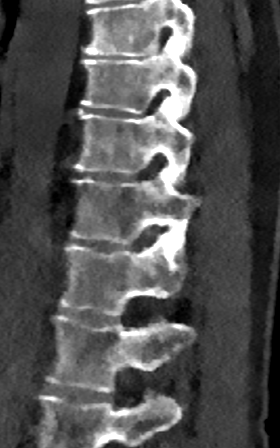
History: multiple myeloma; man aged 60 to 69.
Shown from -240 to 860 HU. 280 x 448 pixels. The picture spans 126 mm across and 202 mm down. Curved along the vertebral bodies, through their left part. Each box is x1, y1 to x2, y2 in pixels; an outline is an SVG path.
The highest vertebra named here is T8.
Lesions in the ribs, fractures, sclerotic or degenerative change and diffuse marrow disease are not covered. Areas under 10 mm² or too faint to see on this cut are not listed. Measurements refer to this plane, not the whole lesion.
Spine CT, sagittal reformat, monoenergetic 40 keV image; non-contrast, dual-layer spectral CT.
Levels shown: T8 to L2.
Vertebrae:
T8: x1=84 y1=0 x2=193 y2=55
T9: x1=83 y1=38 x2=195 y2=118
T10: x1=75 y1=99 x2=193 y2=182
T11: x1=70 y1=169 x2=195 y2=257
T12: x1=60 y1=234 x2=185 y2=314
L1: x1=47 y1=316 x2=195 y2=391
L2: x1=39 y1=393 x2=180 y2=447
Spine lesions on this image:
[{"label": "lytic lesion", "size": "4 x 3 mm", "location": "x1=82 y1=183 x2=88 y2=192"},
{"label": "lytic lesion", "size": "8 x 5 mm", "location": "x1=121 y1=187 x2=132 y2=203"},
{"label": "lytic lesion", "size": "partly shown", "location": "outline M58 421H63V424L66 427H69L71 423H76L80 426L97 427H85L82 429L80 435L87 439V443L84 447H67V442L61 437L54 438V436H62L66 439L71 437L67 431L57 430Z"}]